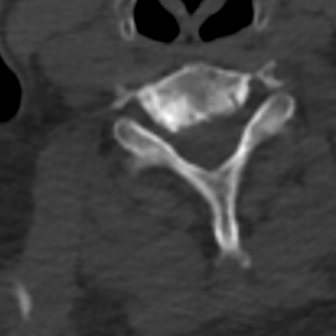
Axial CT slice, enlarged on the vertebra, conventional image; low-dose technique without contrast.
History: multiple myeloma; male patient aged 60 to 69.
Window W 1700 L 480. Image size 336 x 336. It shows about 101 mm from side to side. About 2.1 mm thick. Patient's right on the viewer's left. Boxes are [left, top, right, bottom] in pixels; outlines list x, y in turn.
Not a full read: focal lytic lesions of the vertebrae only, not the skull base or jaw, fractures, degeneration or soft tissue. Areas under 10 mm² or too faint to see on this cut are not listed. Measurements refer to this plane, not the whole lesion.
Cervical spine.
Lesions:
No focal lytic lesion is marked on this image.